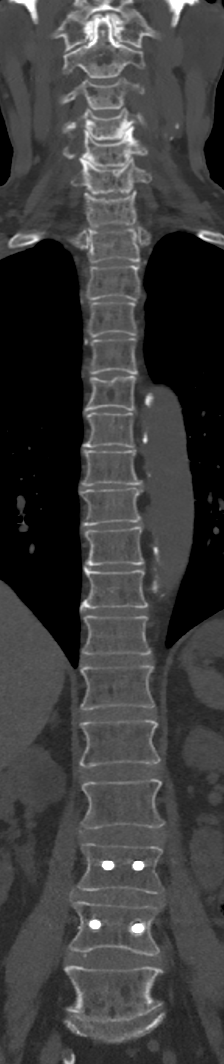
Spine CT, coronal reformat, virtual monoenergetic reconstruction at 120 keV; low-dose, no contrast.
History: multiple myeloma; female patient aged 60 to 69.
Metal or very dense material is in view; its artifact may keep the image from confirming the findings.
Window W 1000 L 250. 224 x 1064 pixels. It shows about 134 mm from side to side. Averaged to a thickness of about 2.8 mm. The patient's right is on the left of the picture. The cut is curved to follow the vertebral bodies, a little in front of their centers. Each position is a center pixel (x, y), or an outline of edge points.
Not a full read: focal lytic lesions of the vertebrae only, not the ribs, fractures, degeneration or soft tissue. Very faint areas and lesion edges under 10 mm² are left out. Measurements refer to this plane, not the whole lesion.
The image shows C1 to L5.
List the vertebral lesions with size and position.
- Lytic lesion, 1.1 x 0.8 cm, at center (104, 58).
- Lytic lesion, 0.7 x 0.5 cm, at center (91, 91).
- Lytic lesion, 0.5 x 0.4 cm, at center (114, 99).
- Lytic lesion, 0.5 x 0.3 cm, at center (111, 208).
- Lytic lesion, 0.6 x 0.5 cm, at center (128, 290).
- Lytic lesion, 0.8 x 0.5 cm, at center (99, 316).
- Lytic lesion, 0.7 x 0.5 cm, at center (110, 394).
- Lytic lesion, 0.8 x 0.5 cm, at center (125, 393).
- Lytic lesion, 0.6 x 0.3 cm, at center (121, 593).
- Lytic lesion, 0.6 x 0.4 cm, at center (111, 1012).
- Lytic lesion, 1.1 x 0.5 cm, at center (125, 992).